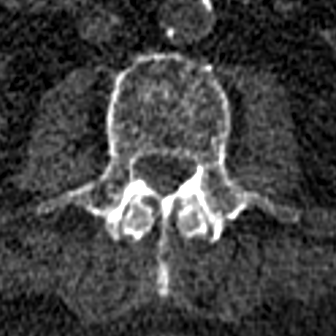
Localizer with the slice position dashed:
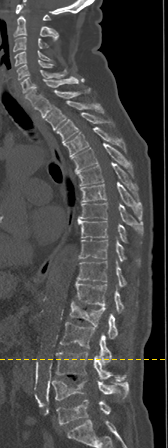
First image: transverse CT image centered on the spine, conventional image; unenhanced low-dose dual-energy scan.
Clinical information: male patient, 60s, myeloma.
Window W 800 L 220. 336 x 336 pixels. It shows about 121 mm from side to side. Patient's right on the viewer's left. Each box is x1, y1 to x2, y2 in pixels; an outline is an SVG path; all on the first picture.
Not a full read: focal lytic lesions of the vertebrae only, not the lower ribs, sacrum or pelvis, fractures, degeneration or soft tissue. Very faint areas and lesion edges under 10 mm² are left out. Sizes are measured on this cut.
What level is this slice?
The slice cuts parts of L2 and L3.
L3 lies at x1=38 y1=53 x2=300 y2=239.
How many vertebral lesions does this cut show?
One focal lytic lesion.
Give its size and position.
- Focal lytic lesion, 28 by 15 mm, seen as 4 separate areas, of which the first was measured, outline M133 87L137 99L142 100L146 108L153 105L155 114L158 102L169 105L170 135L180 133L179 144L173 147L164 145L159 147L152 143L154 138L152 133L141 130L129 118L119 120L124 108V91L125 89L130 91Z, outline M201 72L210 73V85L213 91L218 94L224 111V115L218 123V135L212 136L210 139L209 162L206 159L209 153L203 148L206 142V128L204 126L201 130L195 129V111L200 100Z, outline M172 61L180 64L177 89L166 79L158 81L154 77L166 64Z and x1=141 y1=64 x2=148 y2=75.